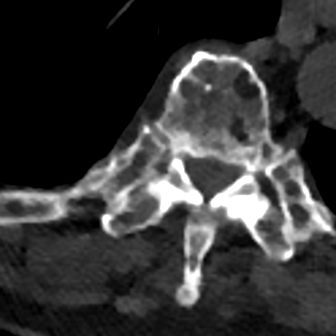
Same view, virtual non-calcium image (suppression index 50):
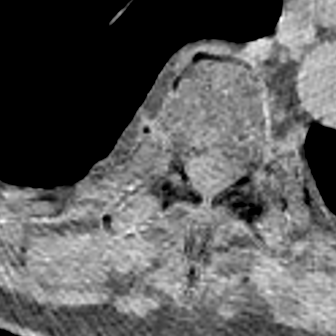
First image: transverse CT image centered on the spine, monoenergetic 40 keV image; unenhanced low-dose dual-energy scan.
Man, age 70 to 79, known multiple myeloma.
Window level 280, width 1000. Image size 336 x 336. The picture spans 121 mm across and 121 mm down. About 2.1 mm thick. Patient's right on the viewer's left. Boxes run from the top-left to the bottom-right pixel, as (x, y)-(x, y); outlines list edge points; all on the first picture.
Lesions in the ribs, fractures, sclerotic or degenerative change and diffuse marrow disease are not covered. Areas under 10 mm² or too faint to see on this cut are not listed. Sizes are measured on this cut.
The slice lies in the thoracic spine.
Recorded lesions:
14 x 11 mm lytic lesion, seen as 2 separate areas, of which the first was measured, outline (183, 79) (197, 85) (203, 94) (215, 93) (216, 98) (205, 108) (201, 105) (200, 99) (196, 97) (194, 109) (188, 113) (184, 109) (187, 99) (179, 91) (179, 85) and (233, 71)-(259, 100). 10 x 6 mm lytic lesion, at (229, 115)-(248, 140). Lytic lesion, 5 x 3 mm, at (263, 144)-(270, 156).
In all, three lytic lesions on this image. Largest: 14 x 11 mm.